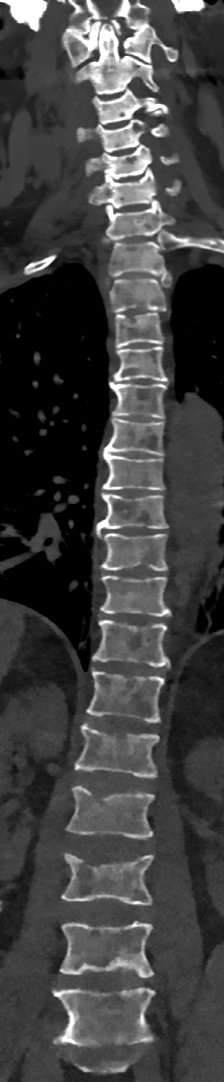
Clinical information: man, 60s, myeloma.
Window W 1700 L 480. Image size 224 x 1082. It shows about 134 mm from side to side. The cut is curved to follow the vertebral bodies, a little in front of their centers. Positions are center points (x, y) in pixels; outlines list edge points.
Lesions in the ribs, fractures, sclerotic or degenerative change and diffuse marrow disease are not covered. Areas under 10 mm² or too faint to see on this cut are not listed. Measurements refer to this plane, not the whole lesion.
Spine CT, coronal reformat, monoenergetic 40 keV image; low-dose, no contrast.
The image shows C1 to L5.
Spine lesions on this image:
0.6 x 0.5 cm focal lytic lesion, at center (135, 127).
0.7 x 0.3 cm focal lytic lesion, at center (131, 159).
0.6 x 0.2 cm focal lytic lesion, at center (132, 249).
0.7 x 0.4 cm focal lytic lesion, at center (157, 265).
0.7 x 0.5 cm focal lytic lesion, in 2 parts (size of the first), center (127, 301) and center (117, 290).
0.8 x 0.5 cm focal lytic lesion, at center (157, 301).
2.5 x 0.9 cm focal lytic lesion, at center (138, 331).
0.9 x 0.5 cm focal lytic lesion, at center (129, 372).
0.5 x 0.2 cm focal lytic lesion, at center (131, 354).
0.8 x 0.4 cm focal lytic lesion, at center (153, 357).
1.0 x 0.7 cm focal lytic lesion, in 2 parts (size of the first), center (144, 394) and center (154, 403).
0.5 x 0.4 cm focal lytic lesion, at center (130, 434).
1.2 x 0.9 cm focal lytic lesion, at center (148, 442).
0.7 x 0.6 cm focal lytic lesion, at center (146, 480).
1.4 x 0.8 cm focal lytic lesion, in 2 parts (size of the first), center (123, 506) and center (126, 514).
1.0 x 0.8 cm focal lytic lesion, at center (144, 518).
1.2 x 0.9 cm focal lytic lesion, at center (150, 555).
0.8 x 0.6 cm focal lytic lesion, at center (135, 638).
1.8 x 1.0 cm focal lytic lesion, outline (139, 691) (142, 695) (141, 698) (149, 703) (151, 707) (150, 717) (141, 717) (138, 715) (138, 707) (136, 705) (137, 703) (130, 700) (133, 697) (132, 695).
1.2 x 0.7 cm focal lytic lesion, at center (91, 752).
1.0 x 0.8 cm focal lytic lesion, at center (85, 889).
0.6 x 0.3 cm focal lytic lesion, at center (95, 932).
2.0 x 0.9 cm focal lytic lesion, at center (130, 935).
1.3 x 0.5 cm focal lytic lesion, at center (113, 999).